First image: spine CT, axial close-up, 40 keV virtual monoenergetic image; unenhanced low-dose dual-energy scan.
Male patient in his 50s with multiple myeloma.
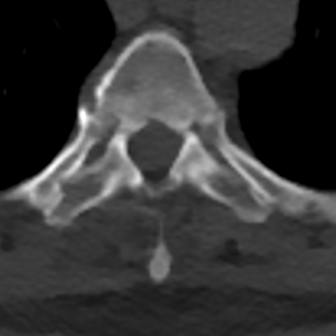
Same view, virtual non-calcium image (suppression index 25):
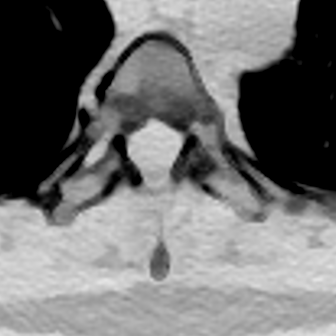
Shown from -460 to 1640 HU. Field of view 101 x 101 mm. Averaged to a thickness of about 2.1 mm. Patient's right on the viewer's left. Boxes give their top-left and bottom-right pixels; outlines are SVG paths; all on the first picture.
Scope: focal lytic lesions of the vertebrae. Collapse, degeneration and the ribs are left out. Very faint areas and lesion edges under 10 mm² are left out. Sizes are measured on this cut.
Region: thoracic spine.
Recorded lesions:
No focal lytic lesion is marked on this image.